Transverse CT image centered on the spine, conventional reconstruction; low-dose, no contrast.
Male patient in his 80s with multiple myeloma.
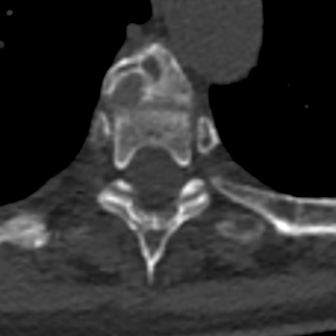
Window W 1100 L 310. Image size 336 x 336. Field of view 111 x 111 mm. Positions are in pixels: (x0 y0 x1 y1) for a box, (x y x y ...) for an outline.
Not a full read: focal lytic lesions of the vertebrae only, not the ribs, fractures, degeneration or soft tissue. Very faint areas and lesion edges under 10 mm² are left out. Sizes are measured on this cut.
Region: thoracic spine.
The slice cuts parts of T4, T5 and T6.
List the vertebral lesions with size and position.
[{"label": "osteolytic lesion", "size": "7 x 5 mm", "location": "(144 59 161 78)"}]